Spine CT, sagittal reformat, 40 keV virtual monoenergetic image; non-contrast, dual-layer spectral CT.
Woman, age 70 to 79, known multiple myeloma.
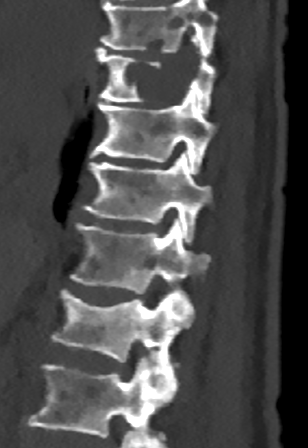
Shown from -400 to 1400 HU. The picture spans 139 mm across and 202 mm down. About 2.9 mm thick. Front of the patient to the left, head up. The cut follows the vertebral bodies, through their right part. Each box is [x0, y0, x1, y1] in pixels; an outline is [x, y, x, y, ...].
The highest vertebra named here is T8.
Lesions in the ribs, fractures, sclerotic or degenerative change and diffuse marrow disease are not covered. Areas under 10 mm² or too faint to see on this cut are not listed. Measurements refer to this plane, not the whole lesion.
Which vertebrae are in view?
Levels shown: T8 to L3.
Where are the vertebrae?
T8: [102, 0, 216, 55]; T9: [96, 37, 214, 113]; T10: [94, 93, 212, 173]; T11: [85, 154, 212, 241]; T12: [70, 220, 210, 312]; L1: [53, 291, 193, 399]; L2: [27, 359, 167, 447]; L3: [121, 431, 145, 447]
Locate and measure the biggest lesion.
34 x 18 mm lytic lesion, outline [161, 61, 199, 63, 195, 76, 185, 89, 169, 86, 155, 100, 145, 101, 140, 97, 137, 87, 129, 85, 125, 76, 126, 68, 131, 63, 143, 62, 159, 70].
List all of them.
- 5 x 4 mm lytic lesion, at [122, 16, 130, 26].
- 7 x 4 mm lytic lesion, at [137, 25, 149, 35].
- 8 x 5 mm lytic lesion, at [148, 39, 162, 49].
- 8 x 5 mm lytic lesion, at [168, 17, 182, 28].
- 34 x 18 mm lytic lesion, outline [161, 61, 199, 63, 195, 76, 185, 89, 169, 86, 155, 100, 145, 101, 140, 97, 137, 87, 129, 85, 125, 76, 126, 68, 131, 63, 143, 62, 159, 70].
- 5 x 4 mm lytic lesion, at [134, 133, 143, 142].
- 8 x 5 mm lytic lesion, at [151, 122, 169, 133].
- 6 x 4 mm lytic lesion, at [89, 259, 99, 270].
- 5 x 3 mm lytic lesion, at [146, 258, 156, 265].